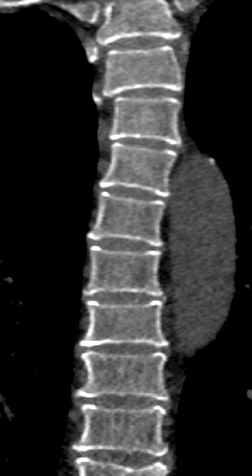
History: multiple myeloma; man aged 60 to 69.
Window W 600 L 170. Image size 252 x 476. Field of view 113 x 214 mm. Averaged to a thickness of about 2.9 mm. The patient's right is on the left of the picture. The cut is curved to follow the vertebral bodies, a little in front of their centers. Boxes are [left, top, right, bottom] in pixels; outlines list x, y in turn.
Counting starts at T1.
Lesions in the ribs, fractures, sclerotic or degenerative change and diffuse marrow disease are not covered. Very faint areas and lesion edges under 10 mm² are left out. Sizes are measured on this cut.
Coronal reconstruction of a spine CT, conventional reconstruction; unenhanced low-dose dual-energy scan.
Vertebrae in view: T1 to T10.
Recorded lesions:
Lytic lesion, 5 x 3 mm, at [112, 6, 119, 15]. Lytic lesion, 15 x 9 mm, at [132, 261, 152, 286].
Summary: two lytic lesions. Largest: 15 x 9 mm.